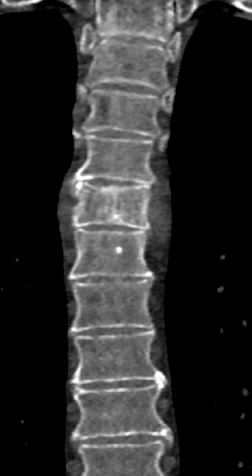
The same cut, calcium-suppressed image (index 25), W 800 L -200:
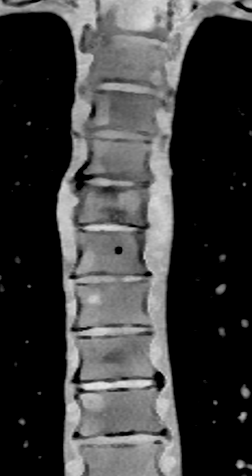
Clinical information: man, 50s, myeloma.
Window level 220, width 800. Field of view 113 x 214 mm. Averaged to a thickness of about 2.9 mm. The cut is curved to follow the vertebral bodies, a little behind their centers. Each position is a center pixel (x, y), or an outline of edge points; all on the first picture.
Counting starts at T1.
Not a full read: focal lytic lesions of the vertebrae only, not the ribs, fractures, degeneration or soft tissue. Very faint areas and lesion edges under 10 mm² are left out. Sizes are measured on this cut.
First image: spine CT, coronal reformat, conventional image; low-dose technique without contrast.
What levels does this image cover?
Vertebrae in view: T1 to T10.
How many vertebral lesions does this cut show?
Three lytic lesions.
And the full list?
- 9 by 4 mm lytic lesion, at center (103, 107).
- 6 by 3 mm lytic lesion, at center (93, 298).
- 12 by 7 mm lytic lesion, at center (91, 400).